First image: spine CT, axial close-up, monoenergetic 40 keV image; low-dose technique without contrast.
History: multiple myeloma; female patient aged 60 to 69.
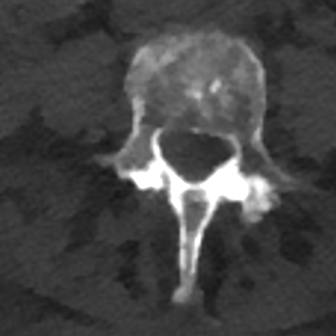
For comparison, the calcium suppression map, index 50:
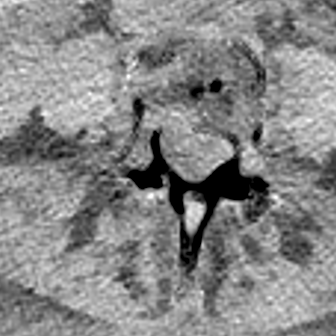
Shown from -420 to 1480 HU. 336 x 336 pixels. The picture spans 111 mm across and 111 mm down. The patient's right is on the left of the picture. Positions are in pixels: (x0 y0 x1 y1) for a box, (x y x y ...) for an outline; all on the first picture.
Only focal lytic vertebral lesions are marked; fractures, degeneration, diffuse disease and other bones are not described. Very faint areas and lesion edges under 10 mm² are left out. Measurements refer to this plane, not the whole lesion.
Lumbar spine.
The vertebra's cross-section is at (103 33 297 301).
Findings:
- Focal lytic lesion, 13 by 7 mm, at (142 88 164 127).
- Focal lytic lesion, 8 by 6 mm, at (178 110 199 130).
- Focal lytic lesion, 19 by 12 mm, outline (237 94 245 95 250 99 247 106 250 111 247 121 250 126 248 131 250 146 246 150 242 148 237 130 227 133 213 126 214 116 222 116 229 122 233 120 238 103).